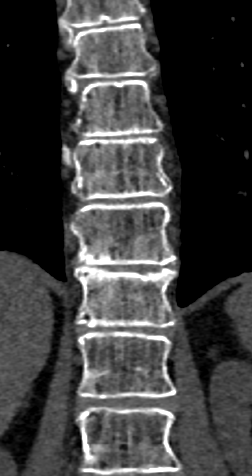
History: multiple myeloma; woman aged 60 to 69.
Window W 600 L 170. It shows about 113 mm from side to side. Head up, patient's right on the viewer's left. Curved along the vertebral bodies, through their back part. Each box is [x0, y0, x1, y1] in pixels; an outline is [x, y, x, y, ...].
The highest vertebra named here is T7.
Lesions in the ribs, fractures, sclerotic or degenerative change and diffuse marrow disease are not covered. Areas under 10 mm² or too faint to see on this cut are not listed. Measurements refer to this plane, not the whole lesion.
Coronal CT reformat of the spine, conventional reconstruction; low-dose, no contrast.
The image shows T7 to L2.
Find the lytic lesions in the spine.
Lytic lesion, 9 mm, at [79, 112, 88, 130]. 10 mm lytic lesion, at [80, 152, 94, 172]. 16 mm lytic lesion, seen as 2 separate areas, of which the first was measured, [127, 144, 156, 170] and [130, 176, 139, 190]. 8 mm lytic lesion, at [143, 212, 155, 226]. Lytic lesion, 6 mm, at [89, 347, 94, 358]. Lytic lesion, 16 mm, at [89, 412, 103, 445].
Total: six lytic lesions.